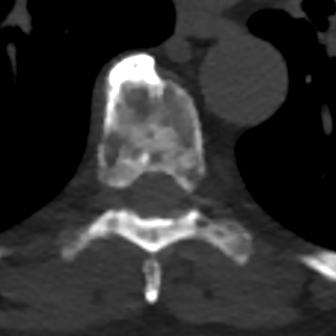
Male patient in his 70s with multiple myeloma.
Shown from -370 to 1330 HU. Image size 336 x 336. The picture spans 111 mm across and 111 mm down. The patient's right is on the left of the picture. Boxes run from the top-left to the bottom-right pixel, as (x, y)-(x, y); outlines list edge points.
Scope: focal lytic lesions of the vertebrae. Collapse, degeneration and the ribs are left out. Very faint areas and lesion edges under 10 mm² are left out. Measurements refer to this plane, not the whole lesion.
Transverse CT image centered on the spine, virtual monoenergetic reconstruction at 40 keV; non-contrast, dual-layer spectral CT.
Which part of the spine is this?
The slice lies in the thoracic spine.
The vertebra's cross-section is at (63, 56)-(251, 262).
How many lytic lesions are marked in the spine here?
Four osteolytic lesions.
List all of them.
Osteolytic lesion, 1.2 x 0.7 cm, at (104, 133)-(127, 167).
Osteolytic lesion, 1.1 x 0.7 cm, at (128, 89)-(150, 119).
Osteolytic lesion, 0.6 x 0.4 cm, at (181, 130)-(192, 147).
Osteolytic lesion, 0.6 x 0.4 cm, at (184, 169)-(198, 182).